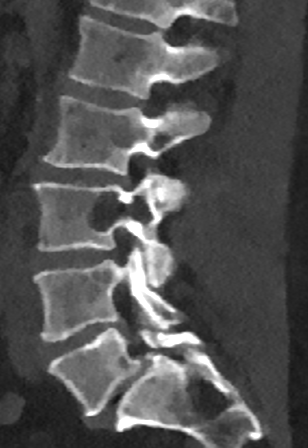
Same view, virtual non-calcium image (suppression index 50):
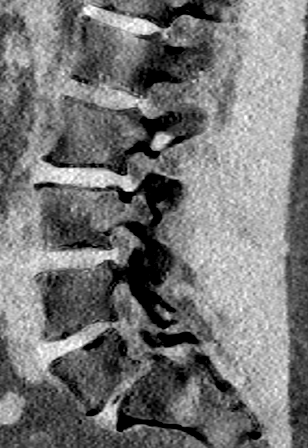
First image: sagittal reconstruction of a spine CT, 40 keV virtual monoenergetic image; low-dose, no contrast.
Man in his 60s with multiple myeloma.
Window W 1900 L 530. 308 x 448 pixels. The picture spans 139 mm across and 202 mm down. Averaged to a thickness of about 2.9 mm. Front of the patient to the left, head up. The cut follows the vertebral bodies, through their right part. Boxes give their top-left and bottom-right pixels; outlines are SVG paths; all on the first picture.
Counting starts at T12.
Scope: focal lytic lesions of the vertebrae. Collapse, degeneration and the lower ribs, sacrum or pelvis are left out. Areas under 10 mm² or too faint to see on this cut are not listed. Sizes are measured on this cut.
Vertebrae in view: T12 to L5.
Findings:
| Label | Size on this cut | Position |
|---|---|---|
| focal lytic lesion | 0.5 x 0.3 cm | x1=114 y1=54 x2=124 y2=62 |
| focal lytic lesion | 2.8 x 1.7 cm | outline M104 193H115L116 200L125 207L132 204L136 196H139L148 208L150 219L148 221L139 220L131 215L124 214L119 215L104 230L94 229L90 225L93 219L91 213L95 203L101 201L100 196Z |